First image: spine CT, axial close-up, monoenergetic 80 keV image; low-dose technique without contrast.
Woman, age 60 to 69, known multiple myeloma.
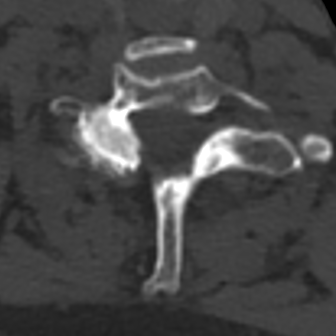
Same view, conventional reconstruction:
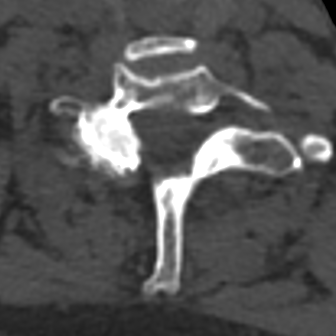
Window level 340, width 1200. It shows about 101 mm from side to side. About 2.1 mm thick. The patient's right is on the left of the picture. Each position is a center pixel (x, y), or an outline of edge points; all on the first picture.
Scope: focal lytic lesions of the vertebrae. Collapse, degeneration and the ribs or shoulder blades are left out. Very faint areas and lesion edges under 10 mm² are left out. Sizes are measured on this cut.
Cervical and thoracic spine.
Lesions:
9 by 6 mm focal lytic lesion, at center (184, 97). 9 by 3 mm focal lytic lesion, at center (210, 84).
Summary: two focal lytic lesions.